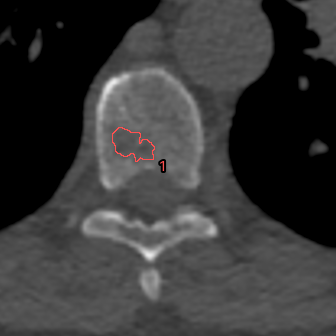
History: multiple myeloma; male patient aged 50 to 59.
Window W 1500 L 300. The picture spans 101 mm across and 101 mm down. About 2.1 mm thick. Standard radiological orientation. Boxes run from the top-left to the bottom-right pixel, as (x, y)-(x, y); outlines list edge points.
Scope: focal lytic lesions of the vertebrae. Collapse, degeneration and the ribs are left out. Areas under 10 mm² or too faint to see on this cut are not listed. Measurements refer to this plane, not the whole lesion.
Axial CT of the spine, zoomed in, conventional reconstruction; low-dose, no contrast.
Region: thoracic spine.
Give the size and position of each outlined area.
1. Focal osteolytic lesion, 14 mm, at (113, 128)-(153, 160); attenuation near 40 HU.